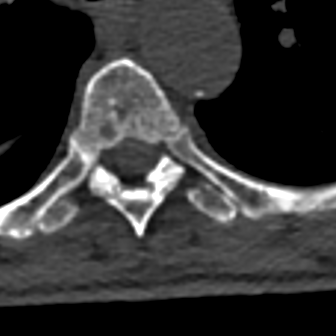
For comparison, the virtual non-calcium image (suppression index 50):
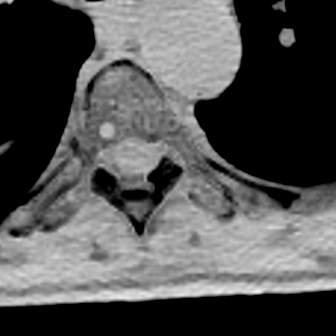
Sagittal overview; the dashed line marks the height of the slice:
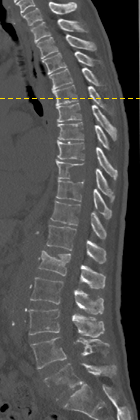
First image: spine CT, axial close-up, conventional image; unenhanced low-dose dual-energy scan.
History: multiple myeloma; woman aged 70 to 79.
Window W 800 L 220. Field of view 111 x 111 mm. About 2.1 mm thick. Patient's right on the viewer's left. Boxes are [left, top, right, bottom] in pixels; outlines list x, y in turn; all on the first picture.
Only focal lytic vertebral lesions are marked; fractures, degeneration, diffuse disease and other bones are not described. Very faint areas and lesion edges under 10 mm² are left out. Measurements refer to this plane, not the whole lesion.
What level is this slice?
Levels in the slice: T5 and T6.
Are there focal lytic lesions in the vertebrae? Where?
- 5 by 4 mm lytic lesion, at [100, 123, 113, 136].
- 6 by 3 mm lytic lesion, at [103, 72, 118, 83].